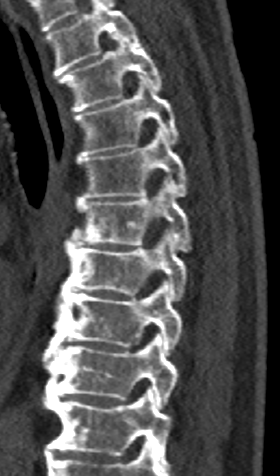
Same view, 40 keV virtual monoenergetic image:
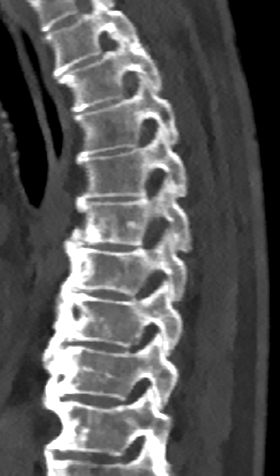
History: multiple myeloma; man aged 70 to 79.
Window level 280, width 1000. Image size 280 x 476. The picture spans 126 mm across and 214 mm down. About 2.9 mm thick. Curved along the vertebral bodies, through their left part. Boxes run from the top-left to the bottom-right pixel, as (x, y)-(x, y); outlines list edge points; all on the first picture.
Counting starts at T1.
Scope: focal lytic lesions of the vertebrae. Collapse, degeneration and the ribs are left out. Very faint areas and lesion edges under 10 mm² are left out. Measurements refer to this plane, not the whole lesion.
First image: sagittal reconstruction of a spine CT, conventional reconstruction; unenhanced low-dose dual-energy scan.
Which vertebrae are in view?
The image shows T1 to T11.
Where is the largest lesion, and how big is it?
12 x 5 mm focal osteolytic lesion, at (105, 118)-(116, 142).
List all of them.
12 x 5 mm focal osteolytic lesion, at (105, 118)-(116, 142).
8 x 4 mm focal osteolytic lesion, at (116, 210)-(124, 226).
6 x 3 mm focal osteolytic lesion, at (71, 409)-(84, 416).